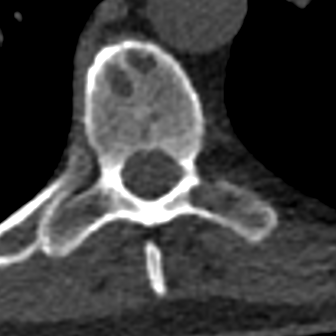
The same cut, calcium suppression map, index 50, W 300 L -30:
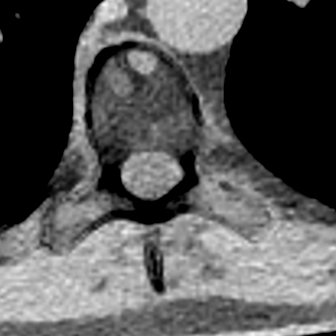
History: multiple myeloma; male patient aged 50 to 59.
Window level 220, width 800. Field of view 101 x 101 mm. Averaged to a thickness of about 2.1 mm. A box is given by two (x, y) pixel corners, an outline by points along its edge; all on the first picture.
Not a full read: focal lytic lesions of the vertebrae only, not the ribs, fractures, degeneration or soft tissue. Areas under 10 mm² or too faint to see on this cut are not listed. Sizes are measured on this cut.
Top picture: transverse CT image centered on the spine, conventional image; unenhanced low-dose dual-energy scan.
Thoracic spine.
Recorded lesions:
| Finding | Size | Location |
|---|---|---|
| lytic lesion | 11 mm | seen as 2 separate areas, of which the first was measured, (105, 65)-(133, 96) and (127, 51)-(156, 73) |